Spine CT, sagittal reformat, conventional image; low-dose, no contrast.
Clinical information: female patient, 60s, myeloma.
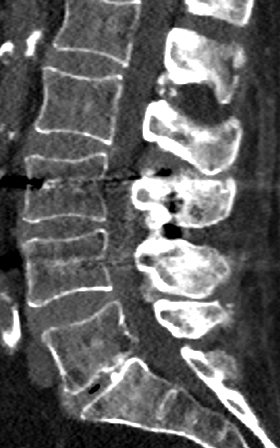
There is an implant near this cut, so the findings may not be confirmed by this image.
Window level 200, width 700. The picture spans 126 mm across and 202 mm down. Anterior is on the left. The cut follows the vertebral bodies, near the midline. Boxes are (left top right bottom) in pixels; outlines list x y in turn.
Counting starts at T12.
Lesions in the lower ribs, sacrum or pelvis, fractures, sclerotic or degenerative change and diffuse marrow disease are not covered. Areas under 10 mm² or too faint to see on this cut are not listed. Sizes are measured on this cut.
Levels shown: T12 to L5.
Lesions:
- 6 mm osteolytic lesion, at (58 347 66 358).
- 9 mm osteolytic lesion, at (68 370 84 386).